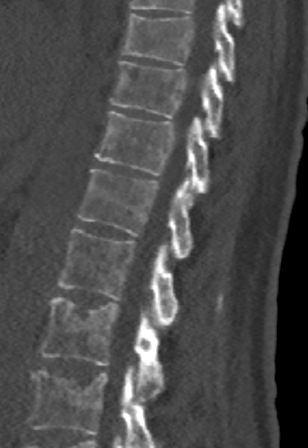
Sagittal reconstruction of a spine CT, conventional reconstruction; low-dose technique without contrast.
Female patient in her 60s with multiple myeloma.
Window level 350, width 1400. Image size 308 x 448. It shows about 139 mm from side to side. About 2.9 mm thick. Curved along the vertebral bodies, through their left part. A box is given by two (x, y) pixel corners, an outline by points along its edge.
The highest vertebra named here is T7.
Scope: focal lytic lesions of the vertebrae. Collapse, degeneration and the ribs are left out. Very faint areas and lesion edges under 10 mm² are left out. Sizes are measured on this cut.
Vertebrae in view: T7 to L3.
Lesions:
| Finding | Size | Location |
|---|---|---|
| focal osteolytic lesion | 5 by 3 mm | (130, 70)-(137, 79) |
| focal osteolytic lesion | 5 by 3 mm | (76, 278)-(85, 284) |
| focal osteolytic lesion | 12 by 5 mm | seen as 2 separate areas, of which the first was measured, (45, 331)-(67, 352) and (56, 310)-(61, 325) |